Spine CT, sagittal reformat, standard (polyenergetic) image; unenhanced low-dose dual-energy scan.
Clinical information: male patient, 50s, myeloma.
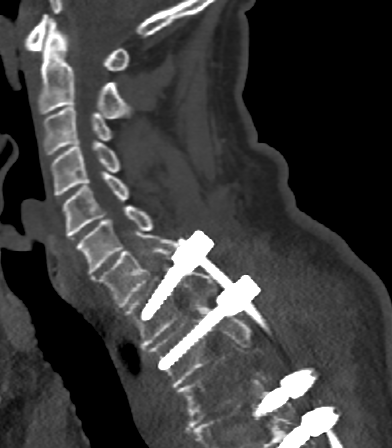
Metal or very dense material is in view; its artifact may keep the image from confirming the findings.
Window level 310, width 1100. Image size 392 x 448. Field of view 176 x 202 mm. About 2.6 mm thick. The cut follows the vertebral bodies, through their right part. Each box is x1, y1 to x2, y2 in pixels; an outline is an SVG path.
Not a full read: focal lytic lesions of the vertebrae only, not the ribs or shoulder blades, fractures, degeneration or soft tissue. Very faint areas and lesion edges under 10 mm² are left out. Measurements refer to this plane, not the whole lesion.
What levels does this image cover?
Vertebrae in view: C1 to T4.
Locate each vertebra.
C1: x1=25 y1=14 x2=129 y2=69; C2: x1=38 y1=21 x2=128 y2=119; C3: x1=43 y1=106 x2=110 y2=153; C4: x1=51 y1=142 x2=120 y2=195; C5: x1=62 y1=172 x2=129 y2=236; C6: x1=78 y1=205 x2=153 y2=273; C7: x1=94 y1=234 x2=178 y2=306; T1: x1=125 y1=264 x2=210 y2=345; T2: x1=152 y1=307 x2=249 y2=385; T3: x1=178 y1=367 x2=238 y2=425; T4: x1=192 y1=411 x2=291 y2=447
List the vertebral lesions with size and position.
- Lytic lesion, 6 x 4 mm, at x1=76 y1=197 x2=85 y2=209.